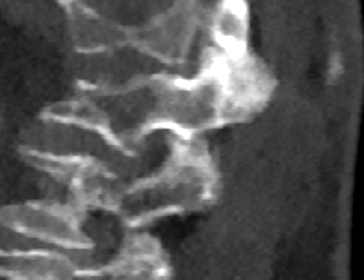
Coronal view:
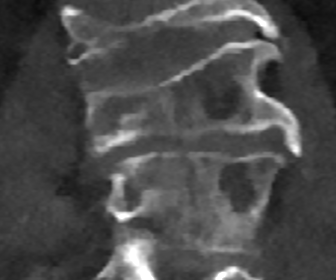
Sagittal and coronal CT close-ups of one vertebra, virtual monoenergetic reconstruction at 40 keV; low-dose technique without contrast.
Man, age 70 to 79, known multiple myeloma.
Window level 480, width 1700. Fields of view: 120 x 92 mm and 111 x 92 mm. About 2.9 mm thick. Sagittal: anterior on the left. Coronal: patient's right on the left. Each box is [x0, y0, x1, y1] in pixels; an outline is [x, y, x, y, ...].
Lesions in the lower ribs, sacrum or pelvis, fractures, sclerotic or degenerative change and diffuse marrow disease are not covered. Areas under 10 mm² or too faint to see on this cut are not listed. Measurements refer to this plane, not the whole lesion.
Lumbar spine.
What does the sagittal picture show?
Lytic lesion, 1.7 x 1.2 cm, at [96, 92, 147, 131].
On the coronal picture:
- Lytic lesion, 0.6 x 0.3 cm, at [71, 45, 84, 58].
- Lytic lesion, 1.3 x 0.8 cm, at [100, 97, 132, 132].
- Lytic lesion, 1.9 x 1.3 cm, at [199, 65, 241, 120].
- Lytic lesion, 1.7 x 1.1 cm, at [219, 163, 254, 211].
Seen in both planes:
The lesion at [96, 92, 147, 131] (sagittal) is the one at [100, 97, 132, 132] (coronal): 17 mm front to back, 11 mm side to side, 13 mm tall.